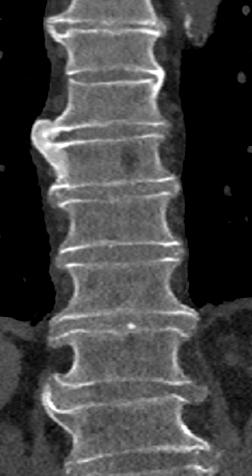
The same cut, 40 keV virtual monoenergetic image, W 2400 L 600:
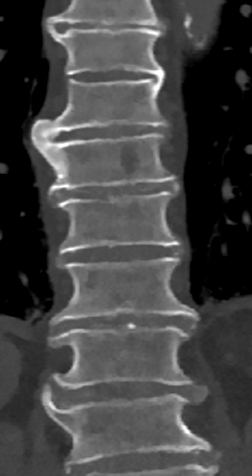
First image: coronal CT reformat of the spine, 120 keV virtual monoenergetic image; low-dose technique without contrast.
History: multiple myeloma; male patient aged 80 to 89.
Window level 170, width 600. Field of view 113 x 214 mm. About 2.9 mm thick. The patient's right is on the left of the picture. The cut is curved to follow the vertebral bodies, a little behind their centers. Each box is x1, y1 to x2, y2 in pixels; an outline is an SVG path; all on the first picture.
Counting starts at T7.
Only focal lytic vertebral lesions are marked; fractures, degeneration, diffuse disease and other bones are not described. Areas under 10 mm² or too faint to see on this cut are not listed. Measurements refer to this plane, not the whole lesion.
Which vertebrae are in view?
Levels shown: T7 to L3.
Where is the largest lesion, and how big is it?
Lytic lesion, 1.3 x 0.8 cm, outline M125 145L132 146L139 159L137 168L131 173H125L121 165V149Z.